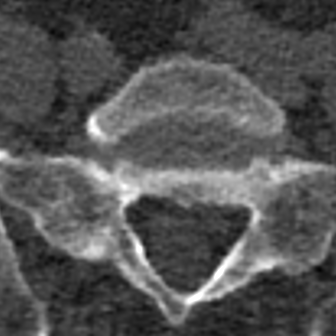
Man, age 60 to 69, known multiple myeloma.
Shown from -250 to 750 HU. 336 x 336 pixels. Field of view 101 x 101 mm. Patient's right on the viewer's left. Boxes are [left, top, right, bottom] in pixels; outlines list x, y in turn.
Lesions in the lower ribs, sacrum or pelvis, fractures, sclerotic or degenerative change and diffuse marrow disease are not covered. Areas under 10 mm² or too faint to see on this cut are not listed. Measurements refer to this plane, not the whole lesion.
Axial CT slice, enlarged on the vertebra, standard (polyenergetic) image; low-dose, no contrast.
The slice lies in the lumbar spine.
Level: L5.
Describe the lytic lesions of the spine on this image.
No lytic lesion was outlined on this cut.